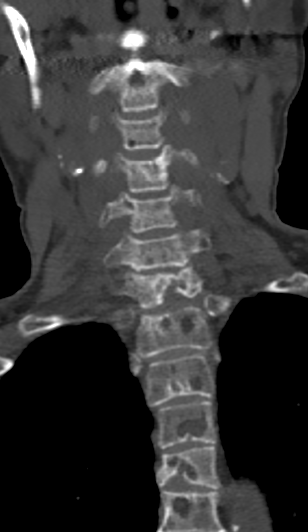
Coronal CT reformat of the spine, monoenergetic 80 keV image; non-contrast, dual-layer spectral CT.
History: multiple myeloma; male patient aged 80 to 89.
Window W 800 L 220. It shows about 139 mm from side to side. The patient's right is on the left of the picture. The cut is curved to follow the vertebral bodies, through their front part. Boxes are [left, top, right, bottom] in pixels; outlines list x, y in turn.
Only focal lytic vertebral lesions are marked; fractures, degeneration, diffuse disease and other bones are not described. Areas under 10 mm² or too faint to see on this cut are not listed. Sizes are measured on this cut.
Levels shown: C1 to T5.
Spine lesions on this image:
8 by 6 mm osteolytic lesion, at [128, 71, 144, 84]. 9 by 5 mm osteolytic lesion, at [167, 280, 185, 290]. 5 by 4 mm osteolytic lesion, at [161, 318, 170, 327]. 10 by 7 mm osteolytic lesion, at [180, 313, 194, 333]. 6 by 5 mm osteolytic lesion, at [190, 376, 202, 389]. Osteolytic lesion, 15 by 9 mm, at [177, 416, 207, 435]. 9 by 5 mm osteolytic lesion, seen as 2 separate areas, of which the first was measured, [181, 464, 196, 478] and [167, 457, 176, 466]. Osteolytic lesion, 10 by 8 mm, at [173, 498, 192, 516].
In all, eight osteolytic lesions on this image. Largest: 15 by 9 mm.